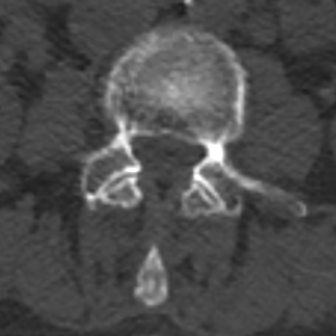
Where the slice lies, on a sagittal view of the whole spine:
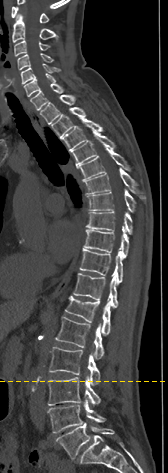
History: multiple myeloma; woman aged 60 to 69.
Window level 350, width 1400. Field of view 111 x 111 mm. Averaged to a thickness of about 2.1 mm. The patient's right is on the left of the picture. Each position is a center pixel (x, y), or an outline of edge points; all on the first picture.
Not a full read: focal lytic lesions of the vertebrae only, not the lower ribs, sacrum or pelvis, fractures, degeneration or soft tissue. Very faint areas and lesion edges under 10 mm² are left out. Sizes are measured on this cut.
Top picture: transverse CT image centered on the spine, standard (polyenergetic) image; unenhanced low-dose dual-energy scan.
The slice cuts parts of L2 and L3.
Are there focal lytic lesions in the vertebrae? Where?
- Osteolytic lesion, 9 by 4 mm, at center (133, 110).
- Osteolytic lesion, 11 by 5 mm, outline (159, 110) (162, 110) (173, 121) (186, 122) (185, 128) (174, 129) (156, 123).